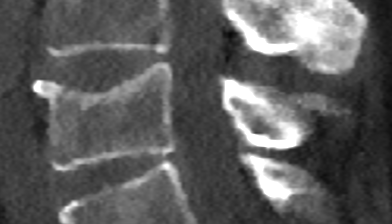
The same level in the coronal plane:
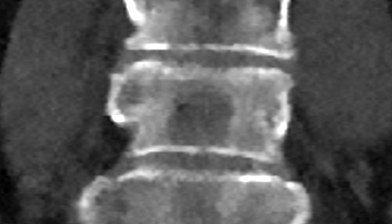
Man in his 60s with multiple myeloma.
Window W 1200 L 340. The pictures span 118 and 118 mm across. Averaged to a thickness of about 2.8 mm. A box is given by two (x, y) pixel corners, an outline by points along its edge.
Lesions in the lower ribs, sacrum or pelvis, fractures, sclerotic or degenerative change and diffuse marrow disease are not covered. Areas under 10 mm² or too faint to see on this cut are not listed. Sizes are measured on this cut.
Two enlarged CT reformats of a vertebra, sagittal then coronal, virtual monoenergetic reconstruction at 40 keV; low-dose, no contrast.
Region: lumbar spine.
The pictures are centered on L4. Neighbors in view: L3 and L5.
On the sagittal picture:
- 18 x 11 mm focal osteolytic lesion, outline (149, 92) (158, 95) (161, 101) (155, 107) (162, 113) (159, 119) (160, 127) (149, 127) (141, 131) (138, 137) (116, 135) (114, 133) (121, 124) (130, 121) (126, 105) (142, 99) (148, 104) (150, 100) (144, 95).
- Partly shown focal osteolytic lesion, outline (161, 194) (171, 198) (173, 206) (181, 210) (184, 215) (183, 223) (172, 219) (168, 223) (154, 223) (156, 220) (143, 212) (149, 207) (146, 201).
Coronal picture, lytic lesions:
Partly shown focal osteolytic lesion, at (256, 0)-(280, 15).
21 x 15 mm focal osteolytic lesion, outline (203, 92) (225, 96) (224, 102) (233, 112) (229, 126) (198, 127) (194, 131) (184, 131) (181, 134) (200, 138) (196, 143) (173, 141) (168, 134) (168, 123) (178, 115) (174, 99) (184, 96) (182, 100) (185, 101) (193, 94).
4 x 3 mm focal osteolytic lesion, at (114, 200)-(126, 211).
15 x 6 mm focal osteolytic lesion, outline (196, 197) (204, 201) (203, 207) (213, 206) (214, 212) (219, 216) (202, 217) (194, 211) (171, 209) (172, 206) (193, 206).
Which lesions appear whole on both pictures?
The lesion at (114, 92)-(162, 137) (sagittal) is the one at (168, 92)-(233, 143) (coronal): 14 mm front to back, 20 mm side to side, 15 mm tall.